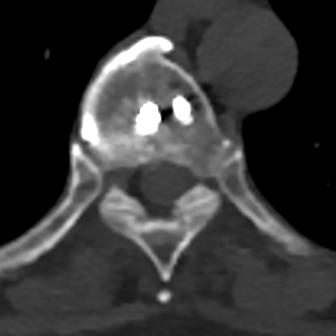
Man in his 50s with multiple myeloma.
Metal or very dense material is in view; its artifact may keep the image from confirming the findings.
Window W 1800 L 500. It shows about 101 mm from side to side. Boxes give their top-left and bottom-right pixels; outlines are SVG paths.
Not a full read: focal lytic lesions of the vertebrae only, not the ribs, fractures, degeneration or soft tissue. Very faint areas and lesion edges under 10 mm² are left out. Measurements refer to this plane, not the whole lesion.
Transverse CT image centered on the spine, virtual monoenergetic reconstruction at 40 keV; non-contrast, dual-layer spectral CT.
The slice lies in the thoracic spine.
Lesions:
No lytic lesion was outlined on this cut.